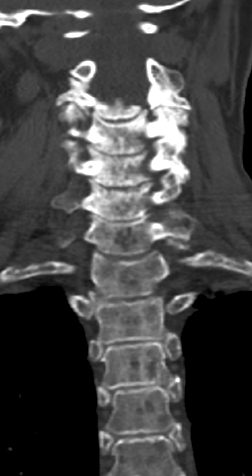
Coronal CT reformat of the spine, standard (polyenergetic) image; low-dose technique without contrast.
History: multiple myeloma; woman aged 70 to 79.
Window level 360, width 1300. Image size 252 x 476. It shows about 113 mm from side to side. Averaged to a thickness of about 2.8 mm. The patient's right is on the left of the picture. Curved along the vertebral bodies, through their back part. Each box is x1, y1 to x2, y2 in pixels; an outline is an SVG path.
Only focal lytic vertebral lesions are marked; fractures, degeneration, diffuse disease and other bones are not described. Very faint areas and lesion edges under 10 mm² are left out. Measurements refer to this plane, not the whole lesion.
Levels shown: C1 to T5.
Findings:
| Finding | Size | Location |
|---|---|---|
| focal lytic lesion | 7 x 3 mm | x1=147 y1=362 x2=154 y2=376 |
| focal lytic lesion | 4 x 2 mm | x1=147 y1=403 x2=152 y2=411 |